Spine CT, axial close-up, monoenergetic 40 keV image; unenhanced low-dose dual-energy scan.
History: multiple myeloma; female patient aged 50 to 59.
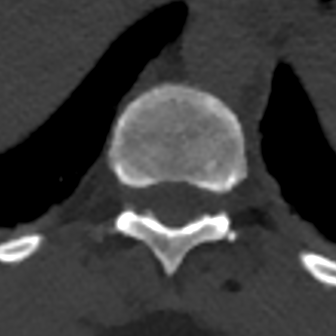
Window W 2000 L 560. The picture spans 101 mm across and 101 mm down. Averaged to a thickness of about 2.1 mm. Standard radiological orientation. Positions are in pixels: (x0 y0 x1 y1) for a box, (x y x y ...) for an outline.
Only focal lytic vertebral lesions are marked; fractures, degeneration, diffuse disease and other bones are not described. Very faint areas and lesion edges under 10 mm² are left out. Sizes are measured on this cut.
Thoracic spine.
Level: T11.
T11 lies at (109 86 246 272).
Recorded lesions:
No lytic lesion is recorded on this cut.